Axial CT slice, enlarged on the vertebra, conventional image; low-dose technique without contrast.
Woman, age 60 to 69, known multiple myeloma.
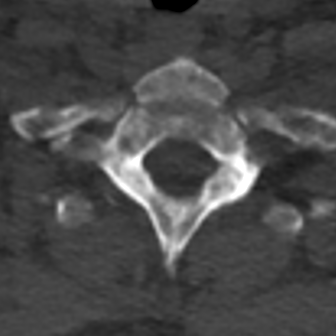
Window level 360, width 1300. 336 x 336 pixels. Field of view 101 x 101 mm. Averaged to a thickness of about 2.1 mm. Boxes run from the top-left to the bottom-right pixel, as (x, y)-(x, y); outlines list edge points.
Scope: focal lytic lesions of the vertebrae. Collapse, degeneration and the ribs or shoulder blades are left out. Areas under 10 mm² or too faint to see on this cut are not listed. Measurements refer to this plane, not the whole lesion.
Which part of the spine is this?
Region: cervical and thoracic spine.
Levels in the slice: C7, T1 and T2.
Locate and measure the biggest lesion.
No lytic lesion was outlined on this cut.